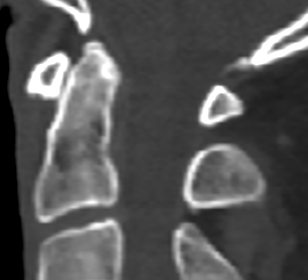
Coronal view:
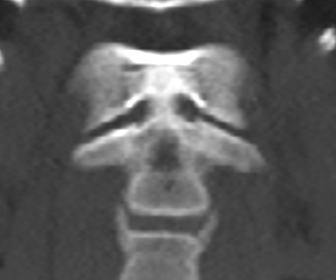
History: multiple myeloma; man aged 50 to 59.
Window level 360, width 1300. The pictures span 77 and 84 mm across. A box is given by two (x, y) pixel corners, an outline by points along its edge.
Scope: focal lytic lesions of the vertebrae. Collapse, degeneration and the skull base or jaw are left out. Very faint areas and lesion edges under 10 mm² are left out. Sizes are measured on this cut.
Sagittal and coronal CT close-ups of one vertebra, conventional reconstruction; low-dose, no contrast.
The pictures show the cervical spine.
The pictures are centered on C2. Also in view: C1 and C3.
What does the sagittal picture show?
8 by 4 mm focal lytic lesion, at (55, 140)-(70, 170).
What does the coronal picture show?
Focal lytic lesion, 8 by 7 mm, at (152, 140)-(178, 171).
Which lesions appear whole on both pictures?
The lesion at (55, 140)-(70, 170) (sagittal) is the one at (152, 140)-(178, 171) (coronal): 4 mm front to back, 7 mm side to side, 8 mm tall.